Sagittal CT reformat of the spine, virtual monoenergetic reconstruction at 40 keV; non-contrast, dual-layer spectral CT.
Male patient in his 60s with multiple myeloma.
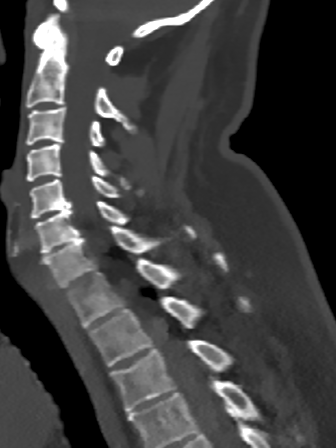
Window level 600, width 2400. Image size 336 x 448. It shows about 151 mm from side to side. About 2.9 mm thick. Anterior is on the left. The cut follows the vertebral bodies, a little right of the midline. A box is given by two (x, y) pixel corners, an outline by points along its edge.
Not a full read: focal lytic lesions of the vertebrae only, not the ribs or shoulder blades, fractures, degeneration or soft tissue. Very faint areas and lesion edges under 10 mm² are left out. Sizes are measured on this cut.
Vertebrae in view: C1 to T5.
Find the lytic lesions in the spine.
- 6 x 3 mm osteolytic lesion, at (171, 407)-(180, 419).